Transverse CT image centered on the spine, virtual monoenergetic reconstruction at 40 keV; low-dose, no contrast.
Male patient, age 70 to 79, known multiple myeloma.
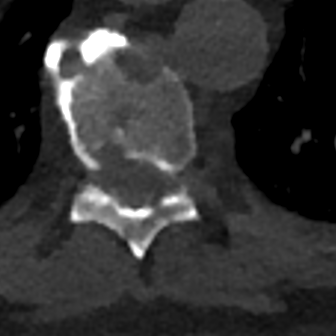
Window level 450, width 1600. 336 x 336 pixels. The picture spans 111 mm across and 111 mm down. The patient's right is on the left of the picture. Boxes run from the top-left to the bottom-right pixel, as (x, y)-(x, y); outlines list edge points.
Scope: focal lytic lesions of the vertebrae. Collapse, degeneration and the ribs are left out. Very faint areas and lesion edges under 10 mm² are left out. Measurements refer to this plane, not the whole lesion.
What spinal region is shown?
Region: thoracic spine.
Vertebra: (49, 31)-(197, 258).
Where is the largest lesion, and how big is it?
Lytic lesion, 17 mm, outline (114, 52) (129, 52) (143, 60) (152, 58) (159, 62) (159, 73) (149, 83) (129, 80) (127, 73) (116, 65) (113, 59).
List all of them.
Lytic lesion, 10 mm, outline (105, 144) (120, 147) (123, 154) (117, 160) (99, 160) (93, 157) (93, 152).
Lytic lesion, 17 mm, outline (114, 52) (129, 52) (143, 60) (152, 58) (159, 62) (159, 73) (149, 83) (129, 80) (127, 73) (116, 65) (113, 59).
Lytic lesion, 8 mm, at (113, 105)-(130, 127).